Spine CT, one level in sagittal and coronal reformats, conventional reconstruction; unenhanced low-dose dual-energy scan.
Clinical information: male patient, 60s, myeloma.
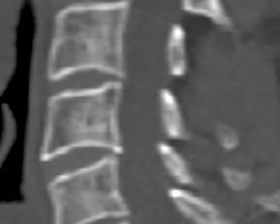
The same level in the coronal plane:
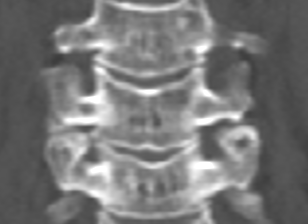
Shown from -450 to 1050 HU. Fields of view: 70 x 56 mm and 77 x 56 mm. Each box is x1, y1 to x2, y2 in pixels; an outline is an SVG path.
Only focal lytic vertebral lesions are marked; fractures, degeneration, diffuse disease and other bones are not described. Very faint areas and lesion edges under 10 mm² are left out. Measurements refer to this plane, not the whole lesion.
Cervical spine.
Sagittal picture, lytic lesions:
1.2 x 0.4 cm focal osteolytic lesion, outline M67 102L72 105L68 120L63 124L62 144L51 147L54 138L52 127L62 118L56 112Z.
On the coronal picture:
0.7 x 0.6 cm focal osteolytic lesion, at x1=161 y1=86 x2=189 y2=109.